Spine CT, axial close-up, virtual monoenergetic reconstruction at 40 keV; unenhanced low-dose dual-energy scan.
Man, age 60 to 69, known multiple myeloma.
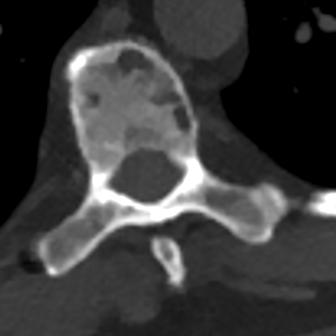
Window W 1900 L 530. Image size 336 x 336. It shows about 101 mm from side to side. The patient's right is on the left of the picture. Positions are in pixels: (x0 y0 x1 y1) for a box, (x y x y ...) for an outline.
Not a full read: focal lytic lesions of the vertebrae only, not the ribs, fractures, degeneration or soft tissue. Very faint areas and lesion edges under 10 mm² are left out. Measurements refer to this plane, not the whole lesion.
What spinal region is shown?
Region: thoracic spine.
The vertebra's cross-section is at (40 40 273 273).
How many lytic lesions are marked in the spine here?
Two lytic lesions.
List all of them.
11 mm lytic lesion, at (118 50 153 75).
8 mm lytic lesion, in 2 parts (size of the first), (174 108 189 130) and (151 90 179 104).